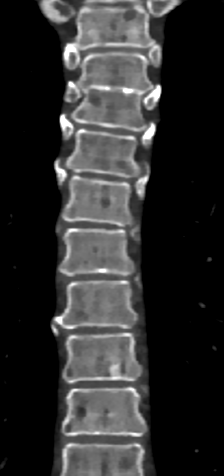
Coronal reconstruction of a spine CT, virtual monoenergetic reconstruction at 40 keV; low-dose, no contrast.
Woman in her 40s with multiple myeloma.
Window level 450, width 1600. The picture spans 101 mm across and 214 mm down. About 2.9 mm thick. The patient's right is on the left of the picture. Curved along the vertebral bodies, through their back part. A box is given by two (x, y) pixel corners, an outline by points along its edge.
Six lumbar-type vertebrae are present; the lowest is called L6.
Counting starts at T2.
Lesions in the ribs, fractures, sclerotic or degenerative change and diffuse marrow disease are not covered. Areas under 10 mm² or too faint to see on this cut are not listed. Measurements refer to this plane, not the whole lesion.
Levels shown: T2 to T11.
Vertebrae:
T2: (75, 5)-(152, 49)
T3: (80, 53)-(150, 94)
T4: (73, 86)-(144, 130)
T5: (67, 130)-(137, 177)
T6: (62, 176)-(131, 225)
T7: (60, 229)-(133, 274)
T8: (58, 281)-(135, 327)
T9: (62, 333)-(139, 381)
T10: (62, 388)-(146, 436)
T11: (60, 444)-(144, 475)
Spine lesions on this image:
[{"label": "lytic lesion", "size": "6 by 4 mm", "location": "(123, 10)-(135, 20)"},
{"label": "lytic lesion", "size": "8 by 3 mm", "location": "(109, 78)-(124, 84)"},
{"label": "lytic lesion", "size": "6 by 4 mm", "location": "(91, 95)-(99, 106)"},
{"label": "lytic lesion", "size": "6 by 3 mm", "location": "(83, 138)-(96, 144)"},
{"label": "lytic lesion", "size": "5 by 3 mm", "location": "(117, 161)-(125, 168)"},
{"label": "lytic lesion", "size": "4 by 3 mm", "location": "(101, 200)-(109, 207)"},
{"label": "lytic lesion", "size": "5 by 4 mm", "location": "(119, 342)-(128, 350)"},
{"label": "lytic lesion", "size": "9 by 5 mm", "location": "(75, 402)-(85, 420)"},
{"label": "lytic lesion", "size": "partly visible", "location": "(101, 460)-(108, 475)"},
{"label": "lytic lesion", "size": "6 by 5 mm", "location": "(121, 457)-(133, 468)"}]